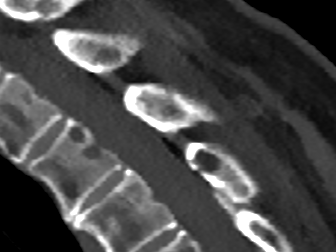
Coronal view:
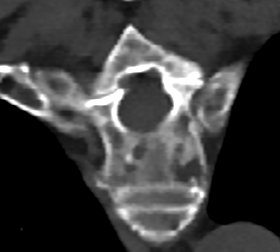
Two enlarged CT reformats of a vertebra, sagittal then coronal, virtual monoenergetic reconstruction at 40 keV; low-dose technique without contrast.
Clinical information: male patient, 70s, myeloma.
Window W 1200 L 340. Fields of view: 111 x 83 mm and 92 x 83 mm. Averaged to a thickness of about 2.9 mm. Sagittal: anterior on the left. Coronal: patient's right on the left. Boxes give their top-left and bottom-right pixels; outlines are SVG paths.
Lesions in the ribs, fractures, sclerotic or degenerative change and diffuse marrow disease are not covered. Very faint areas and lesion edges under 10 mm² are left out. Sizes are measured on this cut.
Region: thoracic spine.
The pictures are centered on T3. Also in view: T1, T2, T4 and T5.
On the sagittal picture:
| Label | Size on this cut | Position |
|---|---|---|
| lytic lesion | partly shown | in 2 parts, outline M7 103L22 111L25 117V130L13 123L6 113H0V105Z and outline M4 124H7L19 149L17 154L10 153L5 140L0 137V125Z |
| lytic lesion | 12 x 5 mm | outline M56 166L66 169L67 174L75 182L78 194L73 198H68L62 189Z |
| lytic lesion | 6 x 4 mm | x1=71 y1=127 x2=84 y2=142 |
| lytic lesion | 6 x 4 mm | x1=82 y1=145 x2=100 y2=158 |
| lytic lesion | partly shown | outline M121 209H125L126 216L137 225L141 235L139 239L126 246V251H115L112 243L121 233V225L118 221V211Z |
| lytic lesion | 8 x 6 mm | x1=198 y1=151 x2=217 y2=171 |
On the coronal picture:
| Label | Size on this cut | Position |
|---|---|---|
| lytic lesion | 8 x 4 mm | x1=106 y1=127 x2=122 y2=148 |
| lytic lesion | 5 x 4 mm | x1=132 y1=145 x2=146 y2=158 |
| lytic lesion | 10 x 8 mm | x1=174 y1=158 x2=202 y2=183 |
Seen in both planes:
The lesion at x1=82 y1=145 x2=100 y2=158 (sagittal) is the one at x1=132 y1=145 x2=146 y2=158 (coronal).